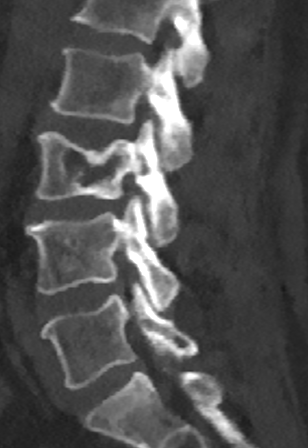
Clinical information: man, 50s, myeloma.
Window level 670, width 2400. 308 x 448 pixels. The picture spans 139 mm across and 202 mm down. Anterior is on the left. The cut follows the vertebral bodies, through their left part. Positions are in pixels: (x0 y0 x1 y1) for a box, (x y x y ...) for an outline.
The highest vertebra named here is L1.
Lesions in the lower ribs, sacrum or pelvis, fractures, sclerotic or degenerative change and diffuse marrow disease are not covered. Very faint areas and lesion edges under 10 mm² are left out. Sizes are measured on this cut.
Sagittal reconstruction of a spine CT, monoenergetic 40 keV image; unenhanced low-dose dual-energy scan.
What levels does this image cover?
Levels shown: L1 to L5.
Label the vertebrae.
L1: (72 0 208 86); L2: (51 49 191 169); L3: (35 121 178 243); L4: (25 196 179 310); L5: (40 283 197 388)
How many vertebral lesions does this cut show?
Three lytic lesions.
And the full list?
- Lytic lesion, partly visible, at (120 0 143 2).
- Lytic lesion, 26 x 16 mm, outline (66 149 72 149 80 154 90 167 101 166 114 156 119 157 119 162 115 165 111 175 84 185 79 181 71 181 66 178 63 162).
- Lytic lesion, 16 x 9 mm, at (45 239 65 272).